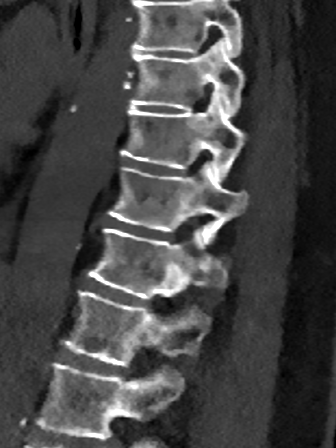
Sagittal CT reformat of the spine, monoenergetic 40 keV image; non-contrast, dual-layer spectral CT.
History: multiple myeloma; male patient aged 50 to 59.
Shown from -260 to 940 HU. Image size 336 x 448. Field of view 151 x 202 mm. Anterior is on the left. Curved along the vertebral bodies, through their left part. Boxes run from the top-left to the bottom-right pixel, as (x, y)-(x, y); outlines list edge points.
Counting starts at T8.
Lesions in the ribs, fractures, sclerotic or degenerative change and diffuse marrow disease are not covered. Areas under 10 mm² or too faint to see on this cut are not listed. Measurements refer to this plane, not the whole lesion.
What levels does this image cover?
Levels shown: T8 to L3.
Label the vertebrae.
T8: (135, 0)-(242, 56)
T9: (133, 41)-(244, 116)
T10: (123, 94)-(244, 180)
T11: (110, 164)-(246, 243)
T12: (89, 228)-(227, 297)
L1: (65, 292)-(209, 365)
L2: (37, 364)-(183, 439)
L3: (27, 439)-(163, 447)
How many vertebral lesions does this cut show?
Two osteolytic lesions.
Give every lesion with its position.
6 by 5 mm osteolytic lesion, in 2 parts (size of the first), (165, 14)-(177, 26) and (150, 15)-(159, 24).
10 by 6 mm osteolytic lesion, at (85, 337)-(105, 349).